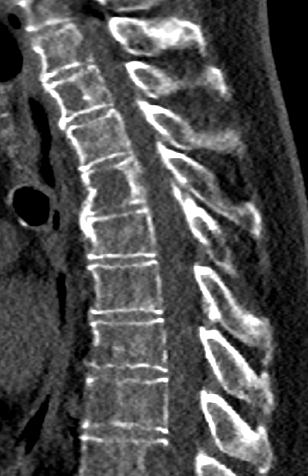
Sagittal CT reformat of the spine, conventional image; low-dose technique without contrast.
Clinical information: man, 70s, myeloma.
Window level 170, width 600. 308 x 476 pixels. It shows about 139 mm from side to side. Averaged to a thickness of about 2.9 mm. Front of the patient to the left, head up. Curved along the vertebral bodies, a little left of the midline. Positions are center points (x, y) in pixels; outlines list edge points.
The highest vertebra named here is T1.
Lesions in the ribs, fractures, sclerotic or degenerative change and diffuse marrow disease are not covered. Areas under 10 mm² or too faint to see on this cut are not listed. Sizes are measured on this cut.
The image shows T1 to T10.
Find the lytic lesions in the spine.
| Finding | Size | Location |
|---|---|---|
| focal osteolytic lesion | partly visible | center (35, 5) |
| focal osteolytic lesion | 8 mm | center (81, 53) |
| focal osteolytic lesion | 14 mm | center (72, 97) |
| focal osteolytic lesion | 7 mm | center (89, 80) |
| focal osteolytic lesion | 12 mm | seen as 2 separate areas, of which the first was measured, center (85, 135) and center (95, 154) |
| focal osteolytic lesion | 19 mm | center (110, 188) |
| focal osteolytic lesion | 5 mm | center (246, 219) |
| focal osteolytic lesion | 6 mm | center (104, 278) |
| focal osteolytic lesion | 10 mm | center (128, 290) |
| focal osteolytic lesion | 16 mm | outline (104, 325) (108, 325) (115, 330) (117, 338) (111, 344) (112, 352) (110, 357) (102, 357) (99, 359) (97, 350) (99, 347) (107, 346) (107, 343) (102, 336) (105, 330) |
| focal osteolytic lesion | 19 mm | center (102, 403) |
| focal osteolytic lesion | 5 mm | center (90, 448) |
| focal osteolytic lesion | partly visible | center (154, 461) |